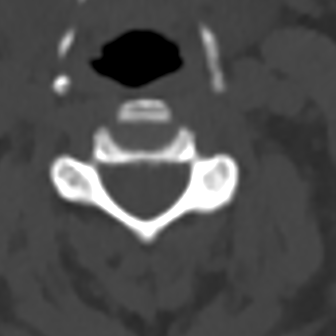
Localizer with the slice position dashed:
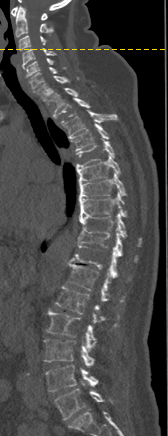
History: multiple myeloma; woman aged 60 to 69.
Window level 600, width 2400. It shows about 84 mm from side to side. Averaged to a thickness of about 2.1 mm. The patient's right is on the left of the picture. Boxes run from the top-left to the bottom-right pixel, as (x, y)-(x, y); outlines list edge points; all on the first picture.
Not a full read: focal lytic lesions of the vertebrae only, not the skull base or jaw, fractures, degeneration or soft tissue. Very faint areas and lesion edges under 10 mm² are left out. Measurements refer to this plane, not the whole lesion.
First image: axial CT of the spine, zoomed in, virtual monoenergetic reconstruction at 40 keV; low-dose, no contrast.
The slice cuts parts of C3 and C4.
Recorded lesions:
No lytic lesion was outlined on this cut.